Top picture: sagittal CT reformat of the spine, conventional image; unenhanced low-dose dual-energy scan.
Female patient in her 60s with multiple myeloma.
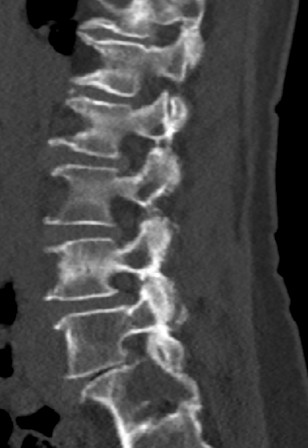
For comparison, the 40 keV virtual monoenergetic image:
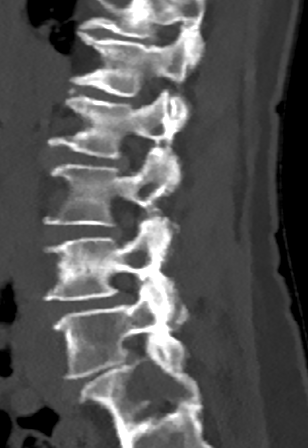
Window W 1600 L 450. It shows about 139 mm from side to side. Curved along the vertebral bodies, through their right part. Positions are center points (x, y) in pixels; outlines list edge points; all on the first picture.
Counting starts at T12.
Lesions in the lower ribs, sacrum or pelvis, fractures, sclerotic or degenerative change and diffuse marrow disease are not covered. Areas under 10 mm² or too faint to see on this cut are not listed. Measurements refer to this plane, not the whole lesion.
Levels shown: T12 to L5.
Lesions:
Partly shown focal lytic lesion, at center (117, 3). Focal lytic lesion, 0.8 x 0.6 cm, at center (137, 259).
Summary: two focal lytic lesions.